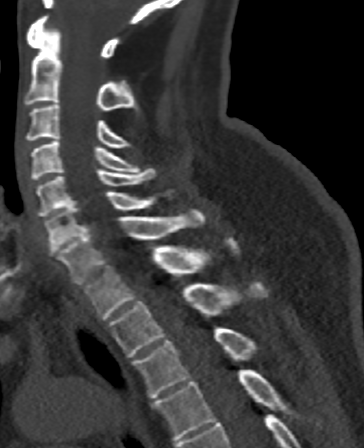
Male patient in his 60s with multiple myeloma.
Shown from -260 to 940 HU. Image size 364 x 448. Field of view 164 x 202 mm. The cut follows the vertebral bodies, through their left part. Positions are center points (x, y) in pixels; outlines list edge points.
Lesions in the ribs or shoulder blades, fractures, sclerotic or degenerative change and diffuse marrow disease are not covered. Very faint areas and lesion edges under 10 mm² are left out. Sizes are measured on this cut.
Spine CT, sagittal reformat, conventional image; low-dose, no contrast.
Levels shown: C1 to T5.
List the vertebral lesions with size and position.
- 4 x 3 mm lytic lesion, at center (63, 220).